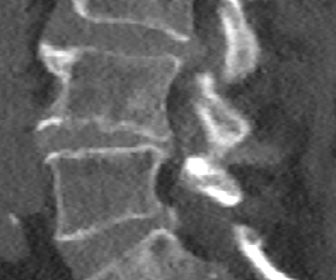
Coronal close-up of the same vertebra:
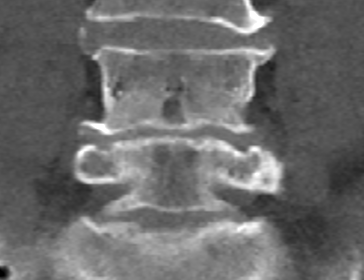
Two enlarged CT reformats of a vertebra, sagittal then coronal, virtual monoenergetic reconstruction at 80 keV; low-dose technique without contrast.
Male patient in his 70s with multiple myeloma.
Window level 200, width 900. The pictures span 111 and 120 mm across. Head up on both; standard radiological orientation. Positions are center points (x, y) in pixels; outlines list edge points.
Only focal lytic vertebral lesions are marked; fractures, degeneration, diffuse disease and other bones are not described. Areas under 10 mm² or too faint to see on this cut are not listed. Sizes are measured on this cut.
The pictures show the lumbar spine.
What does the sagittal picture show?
Osteolytic lesion, 9 mm, at center (142, 161).
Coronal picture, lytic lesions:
- Osteolytic lesion, 9 mm, at center (172, 108).